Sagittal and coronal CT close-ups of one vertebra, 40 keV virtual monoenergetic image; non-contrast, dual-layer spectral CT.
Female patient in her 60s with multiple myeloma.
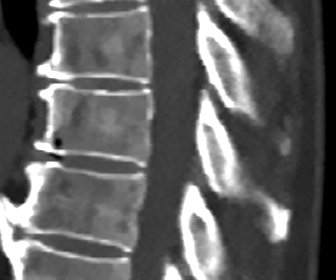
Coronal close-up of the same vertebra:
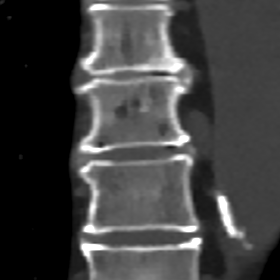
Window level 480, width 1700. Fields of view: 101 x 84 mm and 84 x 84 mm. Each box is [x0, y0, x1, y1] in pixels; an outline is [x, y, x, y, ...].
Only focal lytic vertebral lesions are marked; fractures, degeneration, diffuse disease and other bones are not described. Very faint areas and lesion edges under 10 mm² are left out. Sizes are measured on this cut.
The pictures show the thoracic spine.
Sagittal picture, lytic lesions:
[{"label": "lytic lesion", "size": "10 x 4 mm", "location": "[67, 32, 80, 65]"},
{"label": "lytic lesion", "size": "6 x 3 mm", "location": "[72, 100, 86, 119]"}]
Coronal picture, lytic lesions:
[{"label": "lytic lesion", "size": "10 x 3 mm", "location": "[121, 24, 132, 57]"},
{"label": "lytic lesion", "size": "9 x 5 mm", "location": "[115, 96, 139, 119]"},
{"label": "lytic lesion", "size": "5 x 3 mm", "location": "[165, 210, 180, 221]"}]
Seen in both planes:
The lesion at [67, 32, 80, 65] (sagittal) is the one at [121, 24, 132, 57] (coronal): 4 mm front to back, 3 mm side to side, 10 mm tall.
The lesion at [72, 100, 86, 119] (sagittal) is the one at [115, 96, 139, 119] (coronal): 4 mm front to back, 7 mm side to side, 7 mm tall.